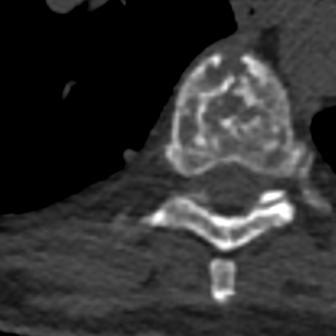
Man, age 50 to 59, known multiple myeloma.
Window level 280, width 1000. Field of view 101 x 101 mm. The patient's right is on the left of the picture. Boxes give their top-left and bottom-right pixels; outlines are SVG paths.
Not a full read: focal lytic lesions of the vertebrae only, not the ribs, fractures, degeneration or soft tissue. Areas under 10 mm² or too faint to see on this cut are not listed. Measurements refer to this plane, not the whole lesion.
Transverse CT image centered on the spine, conventional reconstruction; low-dose, no contrast.
Region: thoracic spine.
Vertebra: x1=150 y1=51 x2=298 y2=248.
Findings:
Focal osteolytic lesion, 15 mm, at x1=179 y1=96 x2=197 y2=144. 18 mm focal osteolytic lesion, in 2 parts (size of the first), outline M226 93L238 96L247 108L255 106L262 110V113L248 121H242L235 115H225L218 120L220 126L236 143L235 150L224 154L221 152V137L209 131L205 123V114L208 104L211 101L219 102Z and outline M228 51H236L239 54L240 62L245 69L239 75L228 73L216 85H209L205 81V71L209 67H218Z. Focal osteolytic lesion, 6 mm, at x1=267 y1=151 x2=282 y2=167.
Total: three focal osteolytic lesions. Largest: 18 mm.